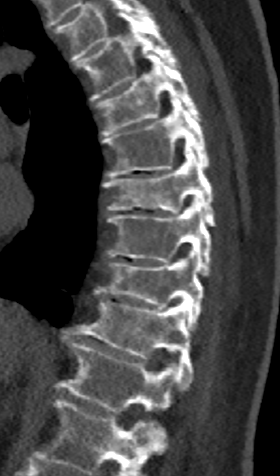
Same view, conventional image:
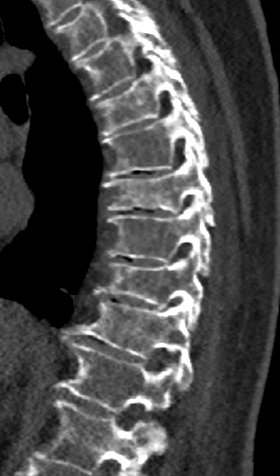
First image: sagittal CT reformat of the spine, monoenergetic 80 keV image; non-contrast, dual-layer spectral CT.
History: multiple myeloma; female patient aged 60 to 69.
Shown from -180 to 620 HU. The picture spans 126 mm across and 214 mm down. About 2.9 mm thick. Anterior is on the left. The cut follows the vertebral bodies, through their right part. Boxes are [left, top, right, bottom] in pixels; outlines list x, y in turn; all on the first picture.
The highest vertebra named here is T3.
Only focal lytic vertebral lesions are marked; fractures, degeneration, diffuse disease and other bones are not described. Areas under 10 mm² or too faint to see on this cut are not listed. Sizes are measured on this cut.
The image shows T3 to L2.
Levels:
T3: [39, 0, 82, 24]
T4: [56, 0, 155, 60]
T5: [77, 16, 176, 98]
T6: [96, 54, 198, 134]
T7: [103, 99, 208, 176]
T8: [104, 147, 214, 224]
T9: [108, 199, 210, 273]
T10: [95, 252, 204, 327]
T11: [67, 302, 193, 389]
T12: [57, 342, 178, 453]
L1: [34, 401, 161, 475]
L2: [17, 459, 130, 475]
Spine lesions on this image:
6 mm focal lytic lesion, at [98, 57, 110, 64]. Focal lytic lesion, 10 mm, at [113, 107, 135, 121]. Focal lytic lesion, 7 mm, in 2 parts (size of the first), [162, 178, 174, 189] and [170, 191, 178, 200]. Focal lytic lesion, 14 mm, outline [167, 272, 173, 272, 175, 274, 174, 277, 178, 279, 178, 282, 171, 284, 170, 291, 166, 297, 159, 299, 156, 294, 150, 292, 158, 290, 170, 280, 169, 278, 164, 277]. 7 mm focal lytic lesion, at [147, 322, 161, 334].
Total: five focal lytic lesions. The largest measures 14 mm.